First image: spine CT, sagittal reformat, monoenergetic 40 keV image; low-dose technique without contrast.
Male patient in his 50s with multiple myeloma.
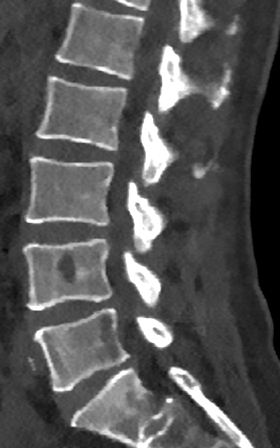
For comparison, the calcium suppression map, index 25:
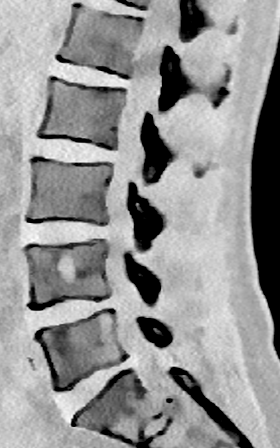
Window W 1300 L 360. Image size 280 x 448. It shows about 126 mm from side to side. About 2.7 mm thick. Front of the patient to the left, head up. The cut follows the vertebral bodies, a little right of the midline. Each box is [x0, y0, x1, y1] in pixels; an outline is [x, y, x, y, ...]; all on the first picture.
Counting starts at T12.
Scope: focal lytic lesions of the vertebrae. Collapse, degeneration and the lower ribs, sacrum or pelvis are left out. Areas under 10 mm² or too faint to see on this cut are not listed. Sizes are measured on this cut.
Levels shown: T12 to L5.
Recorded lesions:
| Label | Size on this cut | Position |
|---|---|---|
| lytic lesion | 13 x 8 mm | [57, 254, 74, 281] |
| lytic lesion | 20 x 8 mm | outline [103, 318, 107, 318, 111, 321, 109, 329, 114, 335, 113, 341, 119, 351, 115, 360, 112, 360, 108, 355, 104, 355, 103, 353, 106, 350, 106, 345, 100, 337, 102, 334] |